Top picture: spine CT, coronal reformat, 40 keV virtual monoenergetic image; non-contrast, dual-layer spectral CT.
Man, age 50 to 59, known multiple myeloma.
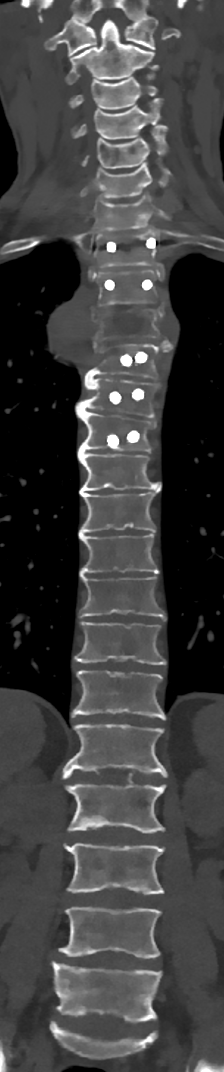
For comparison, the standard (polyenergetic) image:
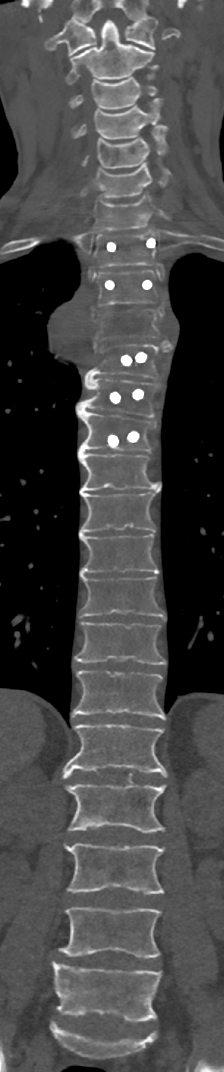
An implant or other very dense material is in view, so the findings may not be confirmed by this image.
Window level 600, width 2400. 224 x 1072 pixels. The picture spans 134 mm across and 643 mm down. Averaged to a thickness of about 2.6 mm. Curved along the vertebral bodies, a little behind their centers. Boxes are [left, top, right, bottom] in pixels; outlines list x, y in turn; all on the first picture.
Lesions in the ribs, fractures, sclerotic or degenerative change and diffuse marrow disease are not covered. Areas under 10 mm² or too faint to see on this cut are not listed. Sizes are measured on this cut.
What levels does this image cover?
The image shows C1 to L5.
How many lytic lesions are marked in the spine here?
Three osteolytic lesions.
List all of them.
- 14 x 10 mm osteolytic lesion, at [100, 144, 119, 160].
- 11 x 9 mm osteolytic lesion, at [120, 640, 134, 655].
- 7 x 5 mm osteolytic lesion, at [138, 798, 149, 807].